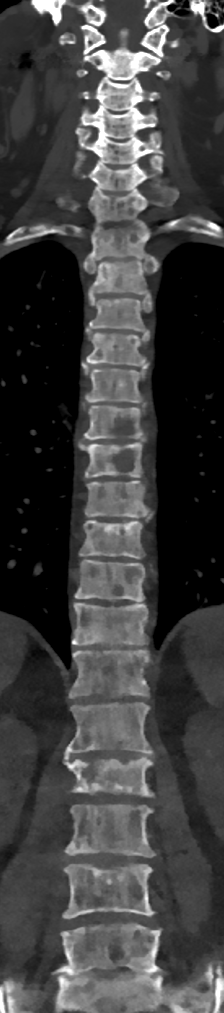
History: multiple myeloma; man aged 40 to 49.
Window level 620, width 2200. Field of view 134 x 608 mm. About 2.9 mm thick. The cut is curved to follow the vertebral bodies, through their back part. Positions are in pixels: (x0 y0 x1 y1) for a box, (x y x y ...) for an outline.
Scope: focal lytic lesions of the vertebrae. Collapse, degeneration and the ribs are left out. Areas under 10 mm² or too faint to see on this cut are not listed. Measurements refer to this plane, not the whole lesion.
Coronal reconstruction of a spine CT, virtual monoenergetic reconstruction at 40 keV; unenhanced low-dose dual-energy scan.
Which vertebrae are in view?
The image shows C1 to L5.
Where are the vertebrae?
C1: (59 25 178 56)
C2: (77 50 170 79)
C3: (80 77 159 110)
C4: (81 105 157 138)
C5: (77 128 160 163)
C6: (74 157 162 190)
C7: (57 187 178 221)
T1: (91 221 149 258)
T2: (92 260 146 294)
T3: (90 299 144 330)
T4: (87 333 143 365)
T5: (87 369 141 401)
T6: (85 407 141 438)
T7: (85 443 143 476)
T8: (85 481 146 517)
T9: (80 520 144 558)
T10: (75 560 144 600)
T11: (72 603 147 645)
T12: (69 650 149 697)
L1: (65 703 152 756)
L2: (65 758 152 795)
L3: (65 805 155 857)
L4: (62 865 153 917)
L5: (58 925 160 975)
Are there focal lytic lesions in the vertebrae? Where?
- 5 x 4 mm lytic lesion, at (131 235 137 241).
- 10 x 5 mm lytic lesion, at (125 378 133 392).
- 14 x 9 mm lytic lesion, at (111 421 134 436).
- 15 x 13 mm lytic lesion, at (111 450 133 471).
- 8 x 5 mm lytic lesion, at (117 488 127 498).
- 7 x 5 mm lytic lesion, at (87 566 95 576).
- 7 x 6 mm lytic lesion, at (112 586 123 595).
- 9 x 5 mm lytic lesion, at (124 569 133 583).
- 12 x 6 mm lytic lesion, at (80 609 90 626).
- 5 x 2 mm lytic lesion, at (74 741 77 749).
- 8 x 5 mm lytic lesion, at (82 732 90 743).
- 10 x 9 mm lytic lesion, at (82 765 97 781).
- 12 x 5 mm lytic lesion, in 2 parts (size of the first), (78 818 85 836) and (87 834 91 843).
- 12 x 6 mm lytic lesion, at (130 810 140 828).
- 6 x 5 mm lytic lesion, at (94 897 103 905).
- 17 x 8 mm lytic lesion, at (129 876 142 902).
- 10 x 6 mm lytic lesion, at (85 937 95 951).
- 16 x 9 mm lytic lesion, at (108 937 123 962).
- 6 x 3 mm lytic lesion, at (134 930 139 938).